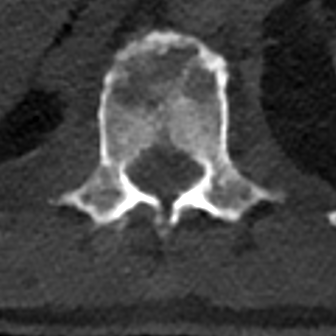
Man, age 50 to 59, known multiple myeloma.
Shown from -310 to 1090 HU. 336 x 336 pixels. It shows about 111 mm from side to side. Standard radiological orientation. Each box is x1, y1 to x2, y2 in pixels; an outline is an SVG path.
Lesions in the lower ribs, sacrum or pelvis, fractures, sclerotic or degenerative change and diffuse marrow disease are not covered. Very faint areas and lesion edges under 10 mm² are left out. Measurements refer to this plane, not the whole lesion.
Axial CT of the spine, zoomed in, monoenergetic 40 keV image; unenhanced low-dose dual-energy scan.
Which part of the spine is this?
The slice lies in the lumbar spine.
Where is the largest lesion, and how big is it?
Osteolytic lesion, 18 x 15 mm, seen as 3 separate areas, of which the first was measured, outline M132 58H135L137 71L144 68L148 88L163 97L154 109L142 101L137 106L128 108L126 104L114 103L111 99V90L118 80H120V87L127 84L126 80L131 74Z, x1=153 y1=44 x2=197 y2=84 and x1=184 y1=64 x2=214 y2=104.